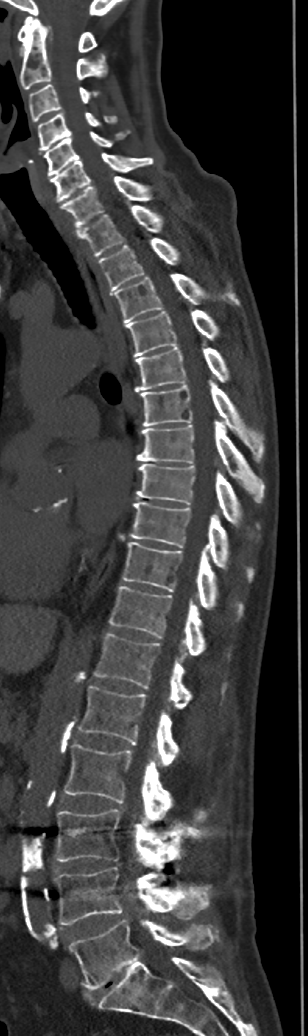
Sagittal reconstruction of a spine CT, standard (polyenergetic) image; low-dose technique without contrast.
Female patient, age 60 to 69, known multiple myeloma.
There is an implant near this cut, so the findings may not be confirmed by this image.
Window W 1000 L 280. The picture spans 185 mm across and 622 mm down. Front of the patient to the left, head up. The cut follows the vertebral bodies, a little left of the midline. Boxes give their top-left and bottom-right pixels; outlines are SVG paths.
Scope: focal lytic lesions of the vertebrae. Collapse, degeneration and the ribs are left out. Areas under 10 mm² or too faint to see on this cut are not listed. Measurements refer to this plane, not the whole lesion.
Vertebrae in view: C1 to L5.
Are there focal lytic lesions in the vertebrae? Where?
9 mm focal lytic lesion, at x1=27 y1=55 x2=39 y2=69; mean about 20 HU. 5 mm focal lytic lesion, at x1=55 y1=120 x2=60 y2=126. 6 mm focal lytic lesion, at x1=61 y1=179 x2=68 y2=185. 10 mm focal lytic lesion, at x1=88 y1=229 x2=101 y2=243; mean about 70 HU. 7 mm focal lytic lesion, at x1=138 y1=285 x2=146 y2=294. 7 mm focal lytic lesion, at x1=158 y1=395 x2=163 y2=406. 6 mm focal lytic lesion, at x1=180 y1=390 x2=187 y2=399. 6 mm focal lytic lesion, at x1=182 y1=409 x2=188 y2=419. 6 mm focal lytic lesion, at x1=144 y1=565 x2=152 y2=573. Focal lytic lesion, 6 mm, at x1=165 y1=575 x2=173 y2=583. 8 mm focal lytic lesion, at x1=114 y1=613 x2=125 y2=624. 8 mm focal lytic lesion, at x1=75 y1=762 x2=82 y2=773. Focal lytic lesion, 11 mm, at x1=79 y1=948 x2=88 y2=964. Focal lytic lesion, 6 mm, at x1=111 y1=949 x2=117 y2=957.
Summary: 14 focal lytic lesions.